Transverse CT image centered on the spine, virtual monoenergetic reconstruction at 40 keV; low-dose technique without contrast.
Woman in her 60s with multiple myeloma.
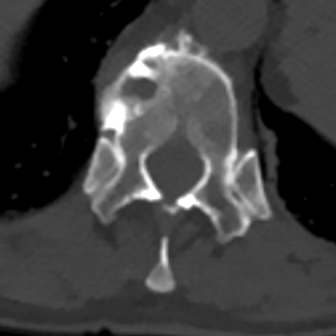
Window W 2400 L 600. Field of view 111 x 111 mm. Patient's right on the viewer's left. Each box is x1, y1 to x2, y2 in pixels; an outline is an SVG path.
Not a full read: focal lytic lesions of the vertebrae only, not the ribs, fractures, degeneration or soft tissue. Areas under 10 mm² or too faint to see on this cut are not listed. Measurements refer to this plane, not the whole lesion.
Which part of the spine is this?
The slice lies in the thoracic spine.
Levels in the slice: T11 and T12.
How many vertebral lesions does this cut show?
One osteolytic lesion.
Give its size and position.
Osteolytic lesion, 12 mm, at x1=120 y1=80 x2=156 y2=99.